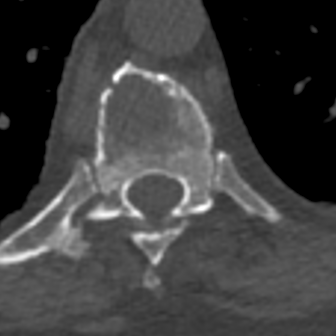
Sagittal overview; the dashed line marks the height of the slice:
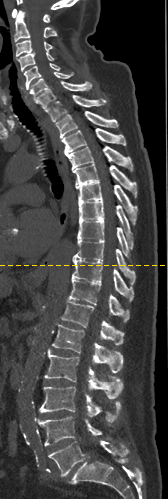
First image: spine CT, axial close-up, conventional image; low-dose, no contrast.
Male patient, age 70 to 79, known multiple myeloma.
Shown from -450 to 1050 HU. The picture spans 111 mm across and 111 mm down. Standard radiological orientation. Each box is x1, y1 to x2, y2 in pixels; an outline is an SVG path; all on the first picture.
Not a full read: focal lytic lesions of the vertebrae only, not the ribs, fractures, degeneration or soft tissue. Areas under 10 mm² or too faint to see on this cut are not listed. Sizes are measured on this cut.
Levels in the slice: T9 and T10.
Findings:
- Focal lytic lesion, 24 x 21 mm, outline M128 75H138L156 84L171 99L168 126L143 139L138 147L123 142L117 144L107 131V106L113 88Z.